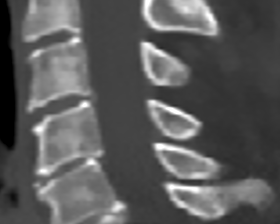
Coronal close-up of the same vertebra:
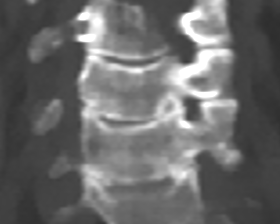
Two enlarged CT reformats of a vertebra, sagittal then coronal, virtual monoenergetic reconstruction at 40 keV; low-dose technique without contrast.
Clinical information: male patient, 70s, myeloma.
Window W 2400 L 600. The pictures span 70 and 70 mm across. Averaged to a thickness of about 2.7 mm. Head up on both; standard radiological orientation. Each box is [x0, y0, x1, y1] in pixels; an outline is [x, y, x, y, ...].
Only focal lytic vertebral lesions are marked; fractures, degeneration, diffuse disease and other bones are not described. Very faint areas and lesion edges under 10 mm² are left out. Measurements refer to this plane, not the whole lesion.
The pictures show the cervical spine.
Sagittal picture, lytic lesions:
No lytic lesion is recorded on this cut.
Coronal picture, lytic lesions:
No lytic lesion is recorded on this cut.